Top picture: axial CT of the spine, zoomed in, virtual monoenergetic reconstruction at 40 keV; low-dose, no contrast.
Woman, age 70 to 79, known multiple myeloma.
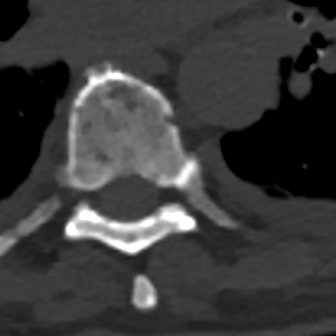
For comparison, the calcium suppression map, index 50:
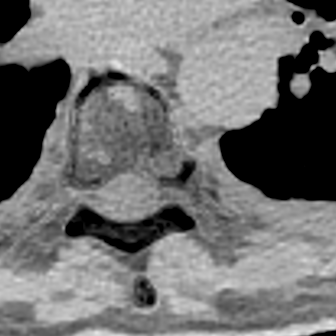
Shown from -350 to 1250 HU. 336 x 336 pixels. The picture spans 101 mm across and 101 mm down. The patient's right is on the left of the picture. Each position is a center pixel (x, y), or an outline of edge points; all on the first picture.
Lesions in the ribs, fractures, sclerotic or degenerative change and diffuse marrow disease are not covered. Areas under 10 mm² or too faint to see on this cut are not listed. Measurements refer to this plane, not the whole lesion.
Region: thoracic spine.
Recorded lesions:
5 x 3 mm focal osteolytic lesion, at center (102, 155).
9 x 6 mm focal osteolytic lesion, outline (122, 84) (132, 90) (136, 101) (135, 108) (126, 108) (121, 95) (116, 98) (108, 97) (115, 87).